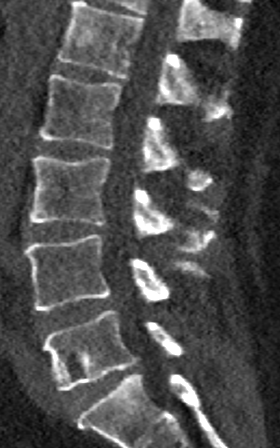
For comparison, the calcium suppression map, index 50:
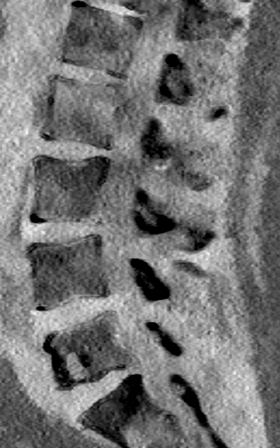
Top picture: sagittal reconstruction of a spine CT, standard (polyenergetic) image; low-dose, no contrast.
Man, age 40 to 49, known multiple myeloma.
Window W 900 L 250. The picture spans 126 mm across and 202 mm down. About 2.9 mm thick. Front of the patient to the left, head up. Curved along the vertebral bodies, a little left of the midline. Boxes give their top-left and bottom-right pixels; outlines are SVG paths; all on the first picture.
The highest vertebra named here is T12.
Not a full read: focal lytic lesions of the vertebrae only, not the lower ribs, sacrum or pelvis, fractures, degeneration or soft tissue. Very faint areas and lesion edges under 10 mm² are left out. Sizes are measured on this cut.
The image shows T12 to L5.
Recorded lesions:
| Finding | Size | Location |
|---|---|---|
| focal lytic lesion | 12 x 6 mm | x1=67 y1=354 x2=83 y2=377 |